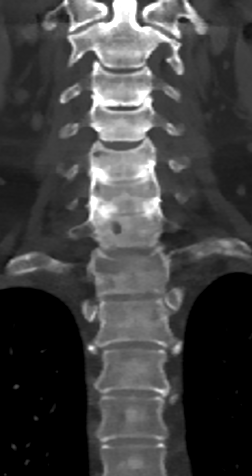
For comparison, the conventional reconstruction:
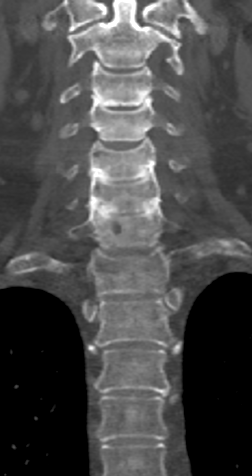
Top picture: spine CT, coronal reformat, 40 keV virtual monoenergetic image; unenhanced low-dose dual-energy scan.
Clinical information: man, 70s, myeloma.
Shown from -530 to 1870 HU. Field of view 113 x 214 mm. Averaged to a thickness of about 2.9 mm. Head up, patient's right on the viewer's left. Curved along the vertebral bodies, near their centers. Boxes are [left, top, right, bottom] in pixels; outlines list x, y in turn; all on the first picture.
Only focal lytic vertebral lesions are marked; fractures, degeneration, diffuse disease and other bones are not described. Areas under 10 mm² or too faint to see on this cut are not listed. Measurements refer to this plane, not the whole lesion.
The image shows C1 to T5.
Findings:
No focal lytic lesion is marked on this image.